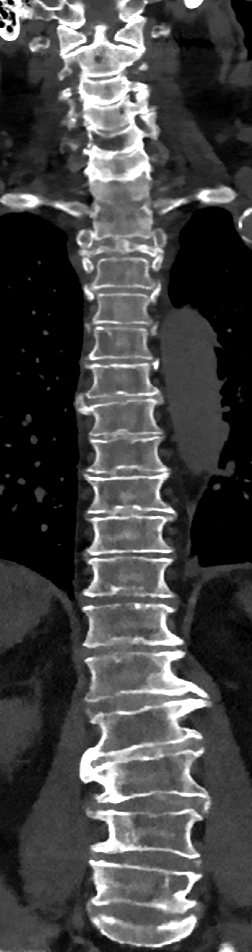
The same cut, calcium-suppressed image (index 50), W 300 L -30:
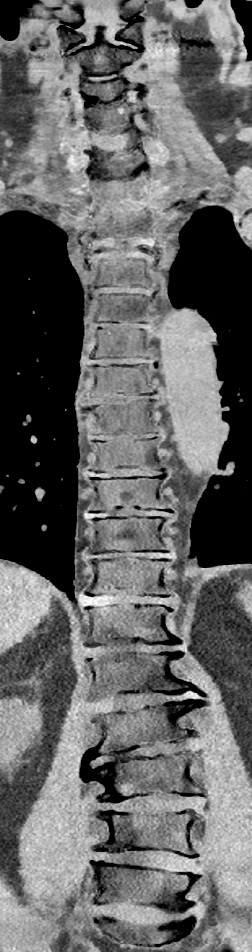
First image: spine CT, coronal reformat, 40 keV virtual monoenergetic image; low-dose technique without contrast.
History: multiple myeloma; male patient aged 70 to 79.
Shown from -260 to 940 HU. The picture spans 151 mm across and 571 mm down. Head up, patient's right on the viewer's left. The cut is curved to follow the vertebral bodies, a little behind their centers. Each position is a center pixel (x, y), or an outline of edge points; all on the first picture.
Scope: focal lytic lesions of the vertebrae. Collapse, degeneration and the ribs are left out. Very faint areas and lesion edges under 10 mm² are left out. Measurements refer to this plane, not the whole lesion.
Vertebrae in view: C1 to L5.
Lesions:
Osteolytic lesion, 0.5 x 0.4 cm, at center (97, 59). Osteolytic lesion, 2.0 x 1.0 cm, outline (93, 133) (103, 138) (112, 138) (121, 135) (124, 138) (123, 145) (121, 148) (118, 149) (101, 148) (93, 142). 1.4 x 0.6 cm osteolytic lesion, at center (104, 342). Osteolytic lesion, 1.2 x 0.4 cm, at center (138, 452). Osteolytic lesion, 0.8 x 0.6 cm, at center (127, 789). 1.3 x 1.0 cm osteolytic lesion, at center (178, 883).
Total: six osteolytic lesions. The largest measures 2.0 x 1.0 cm.